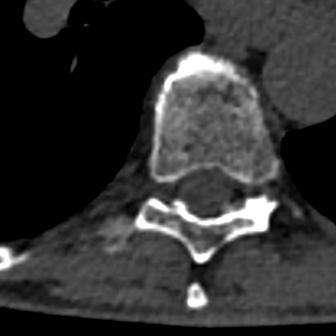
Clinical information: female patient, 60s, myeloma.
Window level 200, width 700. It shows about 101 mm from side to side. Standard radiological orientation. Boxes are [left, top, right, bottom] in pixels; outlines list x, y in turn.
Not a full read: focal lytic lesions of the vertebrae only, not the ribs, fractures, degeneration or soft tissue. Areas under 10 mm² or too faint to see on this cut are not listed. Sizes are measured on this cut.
Transverse CT image centered on the spine, standard (polyenergetic) image; low-dose technique without contrast.
Thoracic spine.
Levels in the slice: T7 and T8.
Vertebra: [103, 52, 271, 263].
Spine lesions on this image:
| Label | Size on this cut | Position |
|---|---|---|
| lytic lesion | 20 x 7 mm, about 60 HU inside | outline [230, 83, 233, 92, 239, 97, 238, 106, 225, 103, 217, 93, 210, 93, 201, 100, 189, 97, 183, 106, 175, 102, 176, 88, 191, 93, 199, 88, 224, 91] |